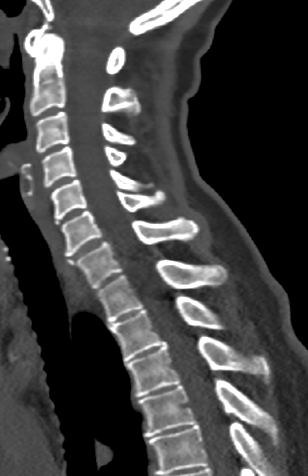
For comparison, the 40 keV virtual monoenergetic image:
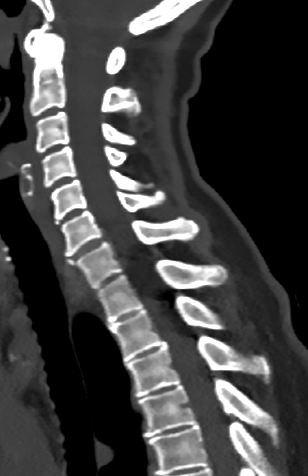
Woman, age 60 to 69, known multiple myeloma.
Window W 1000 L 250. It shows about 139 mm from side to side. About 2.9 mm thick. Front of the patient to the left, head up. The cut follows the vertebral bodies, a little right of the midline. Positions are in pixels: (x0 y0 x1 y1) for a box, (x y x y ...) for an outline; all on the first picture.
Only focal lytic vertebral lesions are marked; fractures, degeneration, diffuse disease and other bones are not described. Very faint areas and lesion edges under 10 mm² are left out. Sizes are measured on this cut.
Top picture: sagittal CT reformat of the spine, conventional reconstruction; low-dose, no contrast.
Levels shown: C1 to T6.
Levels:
C1: (24 24 125 72)
C2: (30 34 138 115)
C3: (37 111 133 152)
C4: (43 147 125 186)
C5: (52 170 140 222)
C6: (63 191 164 255)
C7: (72 218 196 287)
T1: (98 261 224 321)
T2: (111 297 220 360)
T3: (128 337 268 396)
T4: (139 380 276 435)
T5: (150 422 267 475)
T6: (179 469 253 475)
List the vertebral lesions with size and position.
No focal lytic lesion is marked on this image.